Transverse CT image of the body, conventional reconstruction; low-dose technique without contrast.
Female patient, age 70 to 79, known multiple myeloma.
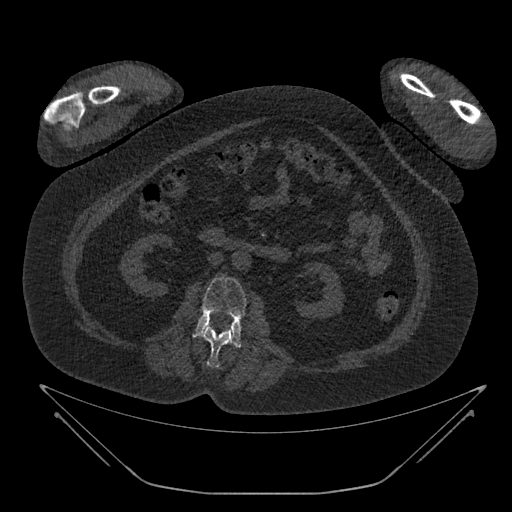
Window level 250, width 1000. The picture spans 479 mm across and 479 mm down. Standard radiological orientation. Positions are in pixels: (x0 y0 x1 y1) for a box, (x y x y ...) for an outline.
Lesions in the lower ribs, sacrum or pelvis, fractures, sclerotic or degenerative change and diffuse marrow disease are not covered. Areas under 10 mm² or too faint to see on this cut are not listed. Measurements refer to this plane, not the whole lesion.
Lumbar spine.
Vertebra: (192 276 246 346).
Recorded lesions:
No lytic lesion is recorded on this cut.